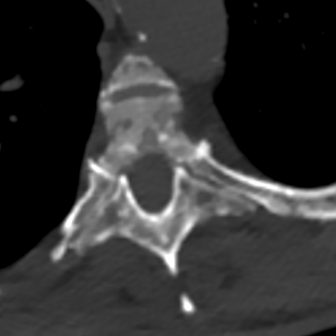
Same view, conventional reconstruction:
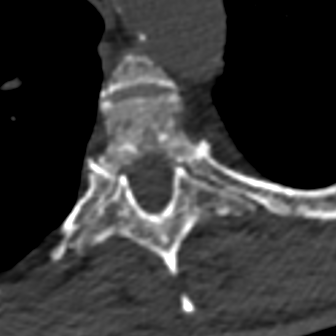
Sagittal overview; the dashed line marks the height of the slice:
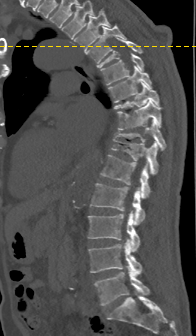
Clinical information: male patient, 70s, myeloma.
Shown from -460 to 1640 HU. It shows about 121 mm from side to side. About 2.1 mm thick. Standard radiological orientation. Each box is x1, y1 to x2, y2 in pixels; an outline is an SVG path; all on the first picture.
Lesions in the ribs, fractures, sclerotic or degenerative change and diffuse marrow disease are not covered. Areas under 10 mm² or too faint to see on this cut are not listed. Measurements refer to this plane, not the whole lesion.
First image: spine CT, axial close-up, monoenergetic 40 keV image; unenhanced low-dose dual-energy scan.
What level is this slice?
The slice cuts parts of T4, T5 and T6.
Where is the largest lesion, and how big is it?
- 6 mm lytic lesion, at x1=115 y1=119 x2=131 y2=128.